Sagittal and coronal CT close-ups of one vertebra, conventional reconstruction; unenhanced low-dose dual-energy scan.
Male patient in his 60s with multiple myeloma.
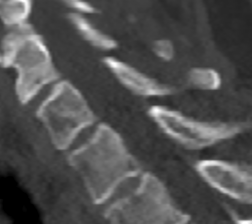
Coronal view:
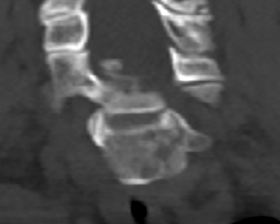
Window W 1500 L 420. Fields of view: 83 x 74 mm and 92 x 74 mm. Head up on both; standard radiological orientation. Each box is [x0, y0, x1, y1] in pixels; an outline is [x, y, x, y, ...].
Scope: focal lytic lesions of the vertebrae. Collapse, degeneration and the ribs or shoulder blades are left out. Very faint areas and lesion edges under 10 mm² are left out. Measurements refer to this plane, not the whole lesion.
Cervical and thoracic spine.
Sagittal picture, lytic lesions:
Lytic lesion, 9 by 5 mm, at [49, 112, 73, 130].
Lytic lesion, 6 by 4 mm, at [78, 160, 89, 176].
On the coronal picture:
- Lytic lesion, 7 by 4 mm, at [140, 163, 158, 178].
- Lytic lesion, 13 by 6 mm, outline [179, 128, 184, 131, 183, 141, 174, 148, 169, 147, 170, 155, 166, 161, 160, 160, 155, 155, 158, 144, 169, 146, 171, 138, 178, 134].
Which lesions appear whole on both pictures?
Sagittal [49, 112, 73, 130] matches coronal [155, 128, 184, 161].